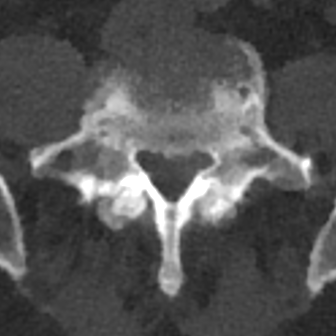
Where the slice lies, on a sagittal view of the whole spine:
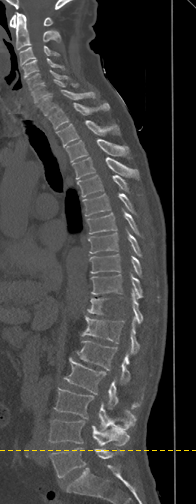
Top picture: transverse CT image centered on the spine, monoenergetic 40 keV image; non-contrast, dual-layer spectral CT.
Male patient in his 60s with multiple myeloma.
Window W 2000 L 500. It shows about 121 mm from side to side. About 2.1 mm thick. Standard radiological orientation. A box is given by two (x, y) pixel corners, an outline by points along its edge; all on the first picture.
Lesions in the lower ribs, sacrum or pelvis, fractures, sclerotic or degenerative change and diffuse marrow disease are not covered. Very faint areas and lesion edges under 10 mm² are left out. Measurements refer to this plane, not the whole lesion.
Levels in the slice: L4 and L5.
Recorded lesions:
Lytic lesion, 8 by 5 mm, at (55, 150)-(70, 168).
In all, one lytic lesion on this image.